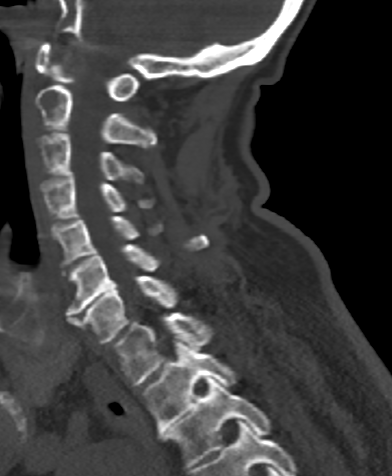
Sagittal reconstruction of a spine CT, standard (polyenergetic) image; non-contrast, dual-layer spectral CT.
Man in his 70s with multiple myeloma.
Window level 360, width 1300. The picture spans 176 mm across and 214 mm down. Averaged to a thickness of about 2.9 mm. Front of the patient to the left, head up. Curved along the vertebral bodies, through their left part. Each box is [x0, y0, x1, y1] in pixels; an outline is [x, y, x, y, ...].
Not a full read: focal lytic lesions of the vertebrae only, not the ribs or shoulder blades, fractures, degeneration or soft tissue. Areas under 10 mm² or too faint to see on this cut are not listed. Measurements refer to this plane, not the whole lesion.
Vertebrae in view: C1 to T4.
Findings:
Focal lytic lesion, 10 mm, at [40, 91, 56, 113]. Focal lytic lesion, 6 mm, at [166, 406, 178, 415]. 7 mm focal lytic lesion, seen as 2 separate areas, of which the first was measured, [183, 426, 195, 438] and [198, 440, 206, 449].
Summary: three focal lytic lesions. The largest measures 10 mm.